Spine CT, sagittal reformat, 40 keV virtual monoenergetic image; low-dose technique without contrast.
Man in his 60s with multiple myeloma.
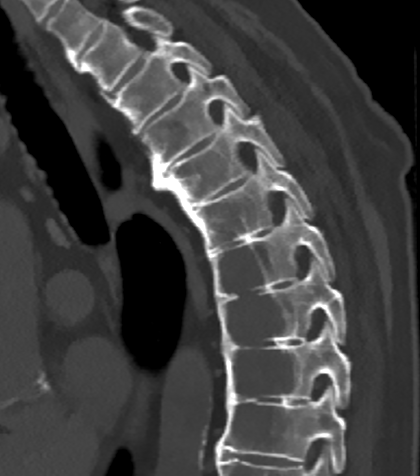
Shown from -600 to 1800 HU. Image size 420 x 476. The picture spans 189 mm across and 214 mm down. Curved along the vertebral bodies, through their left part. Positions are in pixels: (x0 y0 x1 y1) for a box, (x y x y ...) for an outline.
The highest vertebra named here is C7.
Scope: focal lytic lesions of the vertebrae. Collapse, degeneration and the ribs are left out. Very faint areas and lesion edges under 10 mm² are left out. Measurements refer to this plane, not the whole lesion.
Levels shown: C7 to T11.
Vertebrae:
C7: (23 0 57 21)
T1: (46 0 135 61)
T2: (72 8 172 91)
T3: (109 36 210 132)
T4: (141 68 247 182)
T5: (157 105 282 211)
T6: (188 152 312 249)
T7: (206 203 334 297)
T8: (216 246 345 347)
T9: (222 324 351 407)
T10: (216 387 345 471)
T11: (216 455 328 475)
Lesions:
18 x 9 mm focal osteolytic lesion, at (166 120 186 156). 45 x 26 mm focal osteolytic lesion, outline (255 246 266 250 271 265 266 269 262 259 256 262 262 284 250 289 260 296 269 295 280 308 284 328 278 335 262 340 233 340 227 304 239 296 225 291 218 266 225 252). 30 x 22 mm focal osteolytic lesion, outline (253 348 279 350 288 355 293 369 293 388 289 392 246 396 235 390 235 355 239 350). 24 x 18 mm focal osteolytic lesion, outline (242 403 273 407 269 436 275 439 271 444 264 442 255 444 253 441 240 440 236 437 233 432 235 407). 6 x 4 mm focal osteolytic lesion, at (320 415 330 424). Focal osteolytic lesion, partly visible, seen as 2 separate areas, (231 464 264 475) and (266 470 285 475).
Total: six focal osteolytic lesions.